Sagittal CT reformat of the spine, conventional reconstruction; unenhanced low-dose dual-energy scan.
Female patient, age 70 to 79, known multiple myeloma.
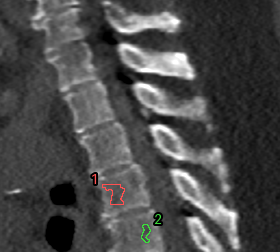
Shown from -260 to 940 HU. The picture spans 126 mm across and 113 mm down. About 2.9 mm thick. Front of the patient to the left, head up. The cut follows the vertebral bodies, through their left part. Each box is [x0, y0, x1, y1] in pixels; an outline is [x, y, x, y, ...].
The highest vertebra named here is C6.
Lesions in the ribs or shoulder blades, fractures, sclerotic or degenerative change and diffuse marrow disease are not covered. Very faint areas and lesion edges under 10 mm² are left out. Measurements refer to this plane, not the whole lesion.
Levels shown: C6 to T5.
Levels:
C6: [33, 0, 77, 19]
C7: [33, 0, 179, 52]
T1: [48, 43, 194, 91]
T2: [65, 81, 203, 132]
T3: [80, 123, 229, 189]
T4: [93, 165, 240, 249]
T5: [106, 210, 221, 251]
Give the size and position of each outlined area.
1. Focal lytic lesion, 1.2 x 0.8 cm, at [103, 185, 123, 203]; about 110 HU inside.
2. Focal lytic lesion, 0.8 x 0.3 cm, at [142, 225, 149, 241].